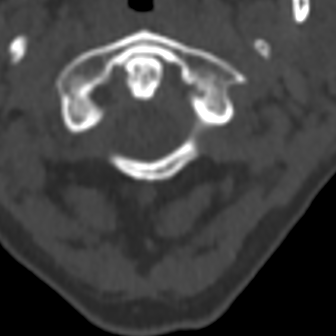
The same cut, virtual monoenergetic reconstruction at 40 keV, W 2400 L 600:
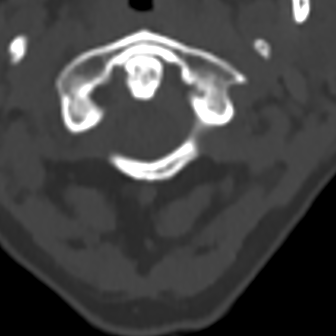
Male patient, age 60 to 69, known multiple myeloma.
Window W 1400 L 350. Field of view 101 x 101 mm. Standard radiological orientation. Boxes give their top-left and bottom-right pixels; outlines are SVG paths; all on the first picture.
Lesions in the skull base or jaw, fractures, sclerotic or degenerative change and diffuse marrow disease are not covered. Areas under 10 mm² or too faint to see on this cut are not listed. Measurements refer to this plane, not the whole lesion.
Top picture: axial CT slice, enlarged on the vertebra, standard (polyenergetic) image; unenhanced low-dose dual-energy scan.
The slice cuts parts of C1 and C2.
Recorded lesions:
No focal lytic lesion is marked on this image.